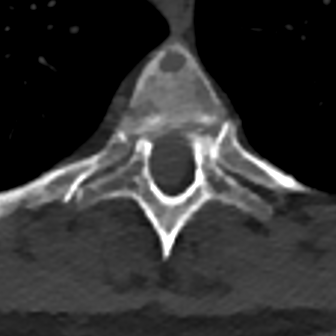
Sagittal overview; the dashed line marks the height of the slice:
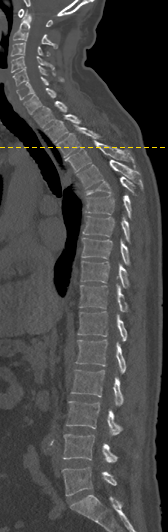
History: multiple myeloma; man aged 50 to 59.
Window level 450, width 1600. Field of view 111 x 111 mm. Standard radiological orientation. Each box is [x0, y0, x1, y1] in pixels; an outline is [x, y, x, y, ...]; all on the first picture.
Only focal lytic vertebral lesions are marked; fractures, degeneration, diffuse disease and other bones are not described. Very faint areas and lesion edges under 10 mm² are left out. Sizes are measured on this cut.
First image: axial CT of the spine, zoomed in, monoenergetic 40 keV image; unenhanced low-dose dual-energy scan.
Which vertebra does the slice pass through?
Levels in the slice: T3 and T4.
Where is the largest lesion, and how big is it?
10 by 5 mm lytic lesion, at [127, 100, 158, 115].
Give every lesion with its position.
10 by 5 mm lytic lesion, at [127, 100, 158, 115].
9 by 7 mm lytic lesion, at [160, 51, 185, 71].
8 by 4 mm lytic lesion, at [195, 79, 209, 103].